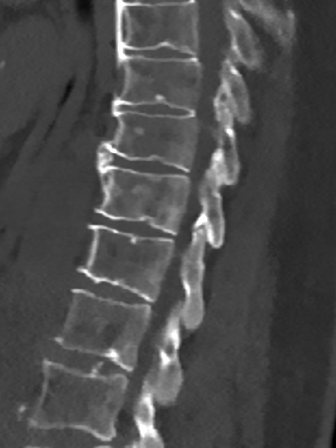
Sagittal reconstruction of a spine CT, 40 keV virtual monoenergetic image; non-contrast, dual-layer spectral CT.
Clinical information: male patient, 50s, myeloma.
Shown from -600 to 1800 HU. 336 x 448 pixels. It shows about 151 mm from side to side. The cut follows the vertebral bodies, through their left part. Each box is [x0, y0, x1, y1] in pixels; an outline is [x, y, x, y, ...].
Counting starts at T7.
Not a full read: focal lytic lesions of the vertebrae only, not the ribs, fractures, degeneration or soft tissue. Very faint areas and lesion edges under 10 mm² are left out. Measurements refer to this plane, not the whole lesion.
Vertebrae in view: T7 to L2.
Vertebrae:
T7: [117, 0, 289, 40]
T8: [116, 0, 260, 66]
T9: [114, 52, 250, 122]
T10: [103, 99, 239, 185]
T11: [97, 152, 224, 248]
T12: [78, 225, 204, 329]
L1: [55, 288, 182, 403]
L2: [29, 361, 165, 447]
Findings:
Osteolytic lesion, 9 x 5 mm, at [136, 10, 149, 27]. Osteolytic lesion, 4 x 2 mm, at [188, 78, 193, 86]. Osteolytic lesion, 11 x 8 mm, at [101, 324, 122, 345].
In all, three osteolytic lesions on this image. The largest measures 11 x 8 mm.